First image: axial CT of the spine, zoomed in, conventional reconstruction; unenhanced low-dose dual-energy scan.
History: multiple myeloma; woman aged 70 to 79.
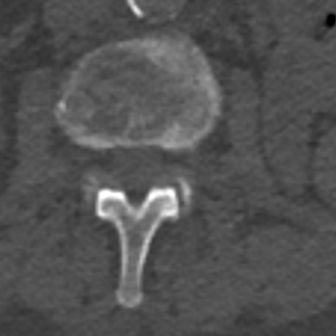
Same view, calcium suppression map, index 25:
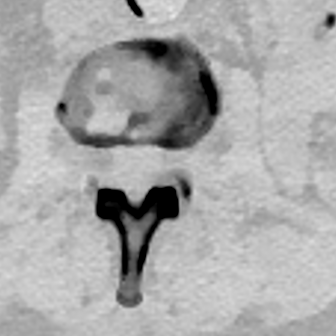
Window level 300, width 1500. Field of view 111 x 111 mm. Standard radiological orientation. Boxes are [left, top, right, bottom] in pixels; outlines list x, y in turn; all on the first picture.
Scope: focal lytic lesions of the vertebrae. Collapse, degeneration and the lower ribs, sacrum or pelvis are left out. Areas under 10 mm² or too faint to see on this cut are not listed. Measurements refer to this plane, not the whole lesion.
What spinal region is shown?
Lumbar spine.
Levels in the slice: L2 and L3.
L2 lies at [57, 38, 222, 307].
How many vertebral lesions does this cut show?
One focal lytic lesion.
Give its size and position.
1.9 x 1.3 cm focal lytic lesion, outline [85, 89, 99, 95, 108, 105, 110, 97, 114, 97, 115, 101, 107, 110, 108, 114, 127, 112, 127, 122, 117, 135, 109, 135, 102, 129, 94, 132, 88, 127, 87, 122, 95, 114, 95, 101, 90, 99].